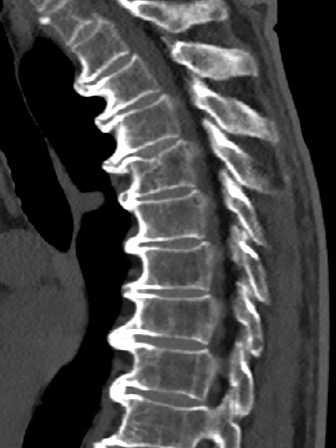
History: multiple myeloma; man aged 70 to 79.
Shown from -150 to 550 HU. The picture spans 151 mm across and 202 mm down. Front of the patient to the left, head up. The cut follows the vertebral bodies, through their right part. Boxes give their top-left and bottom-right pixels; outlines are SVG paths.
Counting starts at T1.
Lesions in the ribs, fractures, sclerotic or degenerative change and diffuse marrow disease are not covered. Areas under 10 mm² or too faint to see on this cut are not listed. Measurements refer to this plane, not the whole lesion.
Spine CT, sagittal reformat, monoenergetic 80 keV image; low-dose technique without contrast.
Vertebrae in view: T1 to T10.
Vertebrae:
T1: x1=41 y1=0 x2=94 y2=44
T2: x1=72 y1=0 x2=226 y2=87
T3: x1=77 y1=41 x2=255 y2=124
T4: x1=99 y1=79 x2=276 y2=165
T5: x1=104 y1=119 x2=267 y2=199
T6: x1=120 y1=171 x2=264 y2=244
T7: x1=125 y1=226 x2=268 y2=302
T8: x1=110 y1=282 x2=262 y2=355
T9: x1=111 y1=338 x2=253 y2=415
T10: x1=95 y1=393 x2=241 y2=447
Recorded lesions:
[{"label": "lytic lesion", "size": "10 x 6 mm", "location": "x1=154 y1=304 x2=166 y2=326"},
{"label": "lytic lesion", "size": "6 x 4 mm", "location": "x1=162 y1=432 x2=171 y2=445"}]